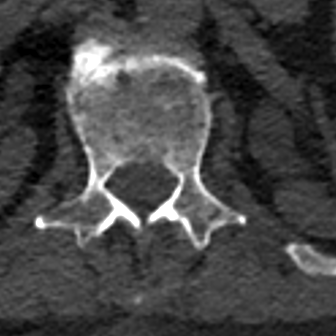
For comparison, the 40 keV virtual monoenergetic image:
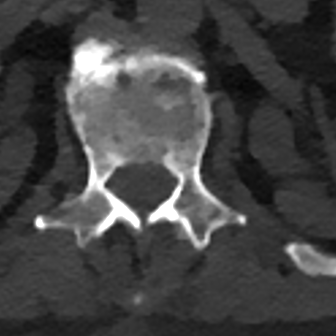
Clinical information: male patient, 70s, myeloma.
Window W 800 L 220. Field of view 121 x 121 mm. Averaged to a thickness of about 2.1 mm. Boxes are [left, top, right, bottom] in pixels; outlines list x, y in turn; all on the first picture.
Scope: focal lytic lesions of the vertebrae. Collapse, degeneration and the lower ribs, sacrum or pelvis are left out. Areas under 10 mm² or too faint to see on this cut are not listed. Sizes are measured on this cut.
Top picture: axial CT of the spine, zoomed in, conventional reconstruction; unenhanced low-dose dual-energy scan.
The slice lies in the lumbar spine.
This is L1.
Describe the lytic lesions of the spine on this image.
Focal osteolytic lesion, 1.4 x 0.7 cm, outline [165, 72, 170, 79, 182, 78, 190, 83, 186, 95, 182, 95, 174, 89, 162, 89, 154, 86, 154, 82, 160, 79].
Summary: one focal osteolytic lesion.